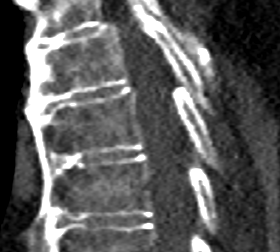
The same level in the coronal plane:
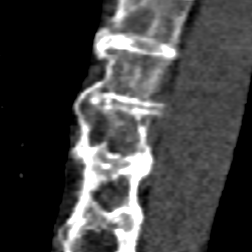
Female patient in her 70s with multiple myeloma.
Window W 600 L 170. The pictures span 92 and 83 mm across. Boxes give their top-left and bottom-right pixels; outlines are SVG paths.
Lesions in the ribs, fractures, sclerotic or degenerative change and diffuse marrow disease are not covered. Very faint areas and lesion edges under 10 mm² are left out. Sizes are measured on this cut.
Sagittal and coronal CT close-ups of one vertebra, standard (polyenergetic) image; non-contrast, dual-layer spectral CT.
Region: thoracic spine.
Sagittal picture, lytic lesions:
Focal lytic lesion, 8 x 5 mm, at x1=62 y1=8 x2=83 y2=28.
Focal lytic lesion, 13 x 8 mm, at x1=45 y1=125 x2=82 y2=152.
Focal lytic lesion, 15 x 11 mm, outline M69 169L86 171L89 175L97 177L89 181L86 186L73 184L70 186L67 195L75 201L72 204L78 209L75 212L70 211L53 191L58 181L67 178Z.
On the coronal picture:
Focal lytic lesion, 12 x 8 mm, at x1=121 y1=8 x2=152 y2=33.
Focal lytic lesion, 17 x 14 mm, at x1=90 y1=111 x2=137 y2=152.
Focal lytic lesion, partly visible, seen as 2 separate areas, x1=83 y1=218 x2=132 y2=251 and x1=107 y1=181 x2=128 y2=195.
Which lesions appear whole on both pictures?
Sagittal x1=62 y1=8 x2=83 y2=28 matches coronal x1=121 y1=8 x2=152 y2=33; AP 7 mm, transverse 10 mm, craniocaudal 8 mm.
The lesion at x1=45 y1=125 x2=82 y2=152 (sagittal) is the one at x1=90 y1=111 x2=137 y2=152 (coronal): 12 mm front to back, 16 mm side to side, 14 mm tall.